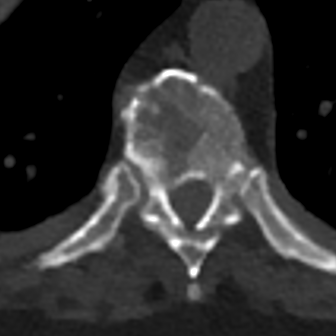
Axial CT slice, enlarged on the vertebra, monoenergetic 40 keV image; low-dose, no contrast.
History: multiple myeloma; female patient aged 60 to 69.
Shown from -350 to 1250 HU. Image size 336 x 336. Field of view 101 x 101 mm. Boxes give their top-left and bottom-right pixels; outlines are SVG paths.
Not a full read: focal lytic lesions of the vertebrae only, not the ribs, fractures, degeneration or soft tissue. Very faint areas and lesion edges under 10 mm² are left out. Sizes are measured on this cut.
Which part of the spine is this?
The slice lies in the thoracic spine.
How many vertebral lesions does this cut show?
One osteolytic lesion.
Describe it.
- Osteolytic lesion, 21 mm, seen as 2 separate areas, of which the first was measured, outline M151 92H160L167 101L175 104L187 119L201 126L202 133L189 150H169L165 145L167 136L154 126L138 119L141 111H147L152 117L159 111L158 104L150 96Z and x1=184 y1=84 x2=196 y2=108.